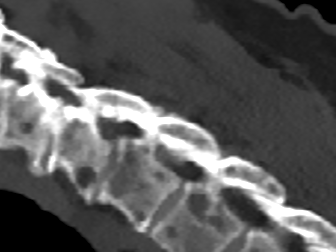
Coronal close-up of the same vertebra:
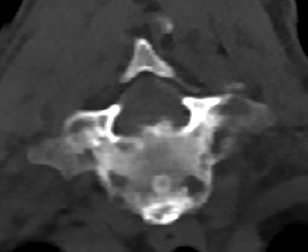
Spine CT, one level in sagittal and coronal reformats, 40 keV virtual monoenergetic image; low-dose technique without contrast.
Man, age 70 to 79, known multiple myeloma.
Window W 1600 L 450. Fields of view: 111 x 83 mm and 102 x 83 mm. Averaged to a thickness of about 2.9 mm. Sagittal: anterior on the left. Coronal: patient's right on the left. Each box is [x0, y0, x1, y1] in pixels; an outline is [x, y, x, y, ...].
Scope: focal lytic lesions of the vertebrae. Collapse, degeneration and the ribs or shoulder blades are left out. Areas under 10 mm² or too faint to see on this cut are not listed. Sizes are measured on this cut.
Region: cervical and thoracic spine.
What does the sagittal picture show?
4 x 3 mm lytic lesion, at [19, 123, 32, 133]. 8 x 6 mm lytic lesion, at [76, 166, 95, 187]. 16 x 8 mm lytic lesion, outline [198, 192, 204, 194, 208, 202, 204, 213, 206, 218, 218, 215, 218, 208, 222, 209, 221, 230, 209, 222, 200, 222, 188, 208, 188, 197].
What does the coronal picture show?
Lytic lesion, 7 x 4 mm, at [108, 171, 127, 187]. 8 x 6 mm lytic lesion, at [182, 174, 204, 196].
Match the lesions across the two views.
Sagittal [76, 166, 95, 187] matches coronal [182, 174, 204, 196].